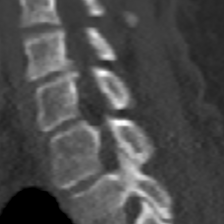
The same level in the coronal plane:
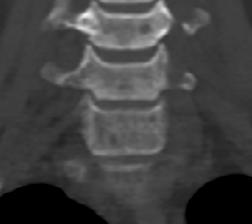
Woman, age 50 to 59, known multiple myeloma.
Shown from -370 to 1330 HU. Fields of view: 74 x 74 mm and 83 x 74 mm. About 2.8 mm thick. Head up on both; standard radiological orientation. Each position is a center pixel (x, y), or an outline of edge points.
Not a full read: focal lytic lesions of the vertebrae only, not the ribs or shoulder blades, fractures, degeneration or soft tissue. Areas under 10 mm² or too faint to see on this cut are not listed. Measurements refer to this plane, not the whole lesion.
Sagittal and coronal CT close-ups of one vertebra, conventional reconstruction; low-dose, no contrast.
Region: cervical and thoracic spine.
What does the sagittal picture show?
[{"label": "lytic lesion", "size": "9 by 5 mm", "location": "center (50, 104)"}]
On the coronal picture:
[{"label": "lytic lesion", "size": "9 by 4 mm", "location": "center (100, 128)"}]
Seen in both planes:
Sagittal center (50, 104) matches coronal center (100, 128); AP 5 mm, transverse 4 mm, craniocaudal 9 mm.